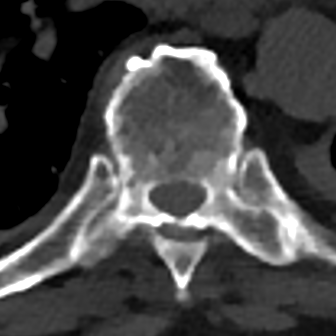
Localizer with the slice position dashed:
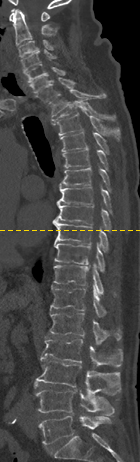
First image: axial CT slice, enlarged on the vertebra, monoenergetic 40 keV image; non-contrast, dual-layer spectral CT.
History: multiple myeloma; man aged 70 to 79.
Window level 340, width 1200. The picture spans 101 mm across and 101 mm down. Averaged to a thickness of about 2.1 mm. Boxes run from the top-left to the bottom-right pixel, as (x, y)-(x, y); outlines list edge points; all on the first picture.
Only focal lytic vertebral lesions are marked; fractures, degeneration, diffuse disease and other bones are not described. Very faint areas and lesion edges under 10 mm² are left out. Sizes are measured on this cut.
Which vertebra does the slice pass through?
Levels in the slice: T8 and T9.
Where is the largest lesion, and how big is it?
12 x 9 mm focal osteolytic lesion, at (163, 57)-(193, 88).